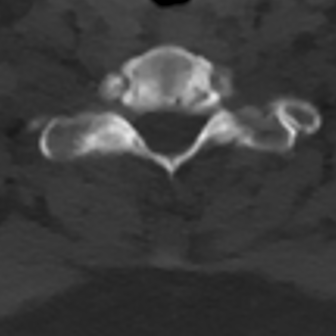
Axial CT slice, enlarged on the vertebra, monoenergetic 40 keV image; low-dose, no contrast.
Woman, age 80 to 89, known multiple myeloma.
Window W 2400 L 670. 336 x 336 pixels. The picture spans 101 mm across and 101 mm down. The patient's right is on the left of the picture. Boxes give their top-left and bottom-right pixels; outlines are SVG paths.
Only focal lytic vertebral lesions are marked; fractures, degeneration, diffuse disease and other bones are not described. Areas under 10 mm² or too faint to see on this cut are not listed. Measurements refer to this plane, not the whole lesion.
Cervical and thoracic spine.
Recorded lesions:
No lytic lesion was outlined on this cut.